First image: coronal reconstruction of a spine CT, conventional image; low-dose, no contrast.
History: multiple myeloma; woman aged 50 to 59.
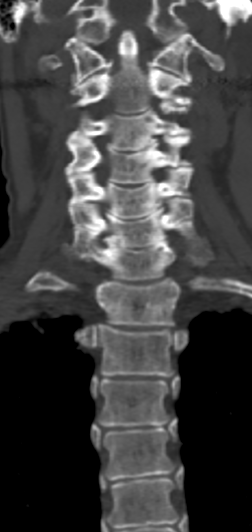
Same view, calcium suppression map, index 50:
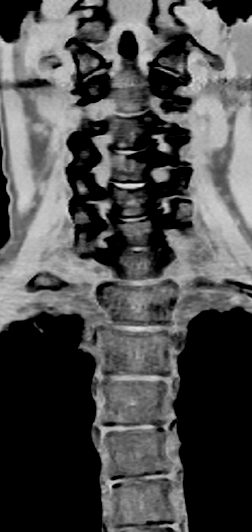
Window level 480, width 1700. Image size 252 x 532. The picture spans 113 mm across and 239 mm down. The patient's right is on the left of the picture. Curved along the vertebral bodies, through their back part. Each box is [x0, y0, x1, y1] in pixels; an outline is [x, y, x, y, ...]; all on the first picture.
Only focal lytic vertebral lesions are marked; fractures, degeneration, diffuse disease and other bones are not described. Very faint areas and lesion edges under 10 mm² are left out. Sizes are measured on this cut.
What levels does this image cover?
Levels shown: C1 to T6.
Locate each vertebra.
C1: [40, 33, 224, 84]; C2: [71, 31, 191, 111]; C3: [66, 104, 189, 150]; C4: [64, 136, 191, 182]; C5: [68, 167, 193, 218]; C6: [68, 197, 193, 247]; C7: [62, 223, 213, 279]; T1: [97, 279, 178, 325]; T2: [101, 327, 171, 376]; T3: [99, 379, 167, 426]; T4: [104, 428, 172, 479]; T5: [110, 478, 176, 527]; T6: [124, 528, 175, 531]
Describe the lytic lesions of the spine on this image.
No lytic lesion is recorded on this cut.